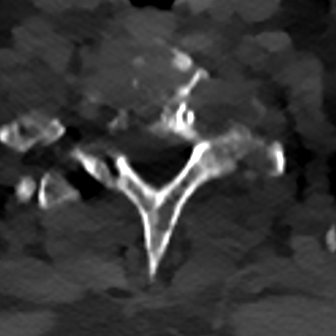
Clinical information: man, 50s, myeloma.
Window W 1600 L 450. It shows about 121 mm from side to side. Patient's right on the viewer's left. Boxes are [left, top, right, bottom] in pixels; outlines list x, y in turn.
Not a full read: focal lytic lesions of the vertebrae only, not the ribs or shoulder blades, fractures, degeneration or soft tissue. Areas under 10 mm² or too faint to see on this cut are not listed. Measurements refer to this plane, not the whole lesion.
Axial CT slice, enlarged on the vertebra, virtual monoenergetic reconstruction at 40 keV; low-dose, no contrast.
Cervical and thoracic spine.
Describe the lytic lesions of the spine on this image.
[{"label": "focal lytic lesion", "size": "57 by 44 mm", "location": "outline [129, 40, 162, 40, 178, 70, 197, 69, 144, 125, 151, 135, 173, 135, 191, 145, 149, 162, 131, 161, 102, 138, 99, 153, 78, 144, 62, 148, 66, 129, 58, 106, 63, 93]"}]